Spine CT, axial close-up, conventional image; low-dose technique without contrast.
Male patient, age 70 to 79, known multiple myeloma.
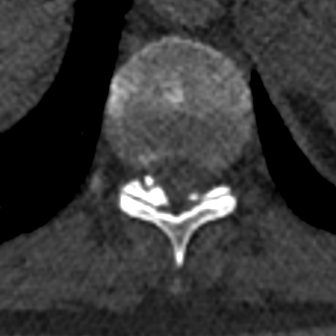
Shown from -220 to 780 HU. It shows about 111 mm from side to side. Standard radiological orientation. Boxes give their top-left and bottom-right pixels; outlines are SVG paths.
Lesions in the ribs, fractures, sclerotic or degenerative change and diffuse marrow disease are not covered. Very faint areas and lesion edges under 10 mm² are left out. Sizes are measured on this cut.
The slice lies in the thoracic spine.
The vertebra's cross-section is at x1=109 y1=37 x2=247 y2=205.
Lesions:
No focal lytic lesion is marked on this image.